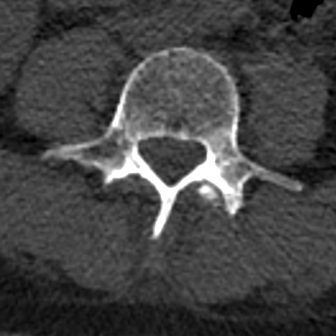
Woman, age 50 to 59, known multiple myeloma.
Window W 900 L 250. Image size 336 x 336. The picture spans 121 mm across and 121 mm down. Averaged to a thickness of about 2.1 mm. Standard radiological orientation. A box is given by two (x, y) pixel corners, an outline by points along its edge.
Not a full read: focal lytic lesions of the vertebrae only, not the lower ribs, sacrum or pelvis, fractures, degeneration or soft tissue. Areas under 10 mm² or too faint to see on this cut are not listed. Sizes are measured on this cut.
Spine CT, axial close-up, conventional image; non-contrast, dual-layer spectral CT.
Region: lumbar spine.
Level: L4.
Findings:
No lytic lesion is recorded on this cut.